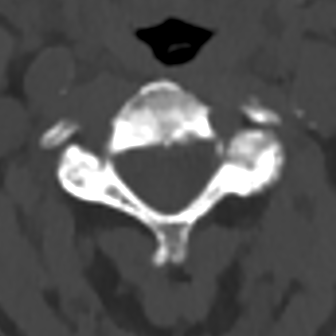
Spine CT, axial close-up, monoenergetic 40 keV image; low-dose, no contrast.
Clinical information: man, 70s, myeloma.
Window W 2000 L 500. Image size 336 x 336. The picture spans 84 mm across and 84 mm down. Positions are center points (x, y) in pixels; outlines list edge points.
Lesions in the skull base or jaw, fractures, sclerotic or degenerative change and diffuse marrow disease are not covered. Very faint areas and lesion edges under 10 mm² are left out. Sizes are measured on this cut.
Cervical spine.
Levels in the slice: C3 and C4.
Lesions:
No lytic lesion was outlined on this cut.